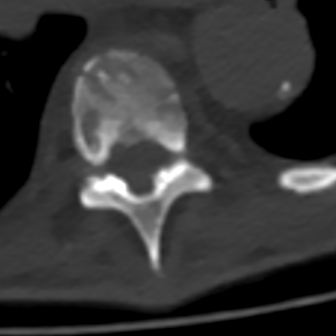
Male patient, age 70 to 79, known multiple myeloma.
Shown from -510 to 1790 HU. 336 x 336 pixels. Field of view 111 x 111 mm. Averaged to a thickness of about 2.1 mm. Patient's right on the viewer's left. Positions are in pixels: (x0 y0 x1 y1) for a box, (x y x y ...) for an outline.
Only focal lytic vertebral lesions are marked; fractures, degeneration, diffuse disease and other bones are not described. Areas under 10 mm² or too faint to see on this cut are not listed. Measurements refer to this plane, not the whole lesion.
Spine CT, axial close-up, virtual monoenergetic reconstruction at 40 keV; unenhanced low-dose dual-energy scan.
Thoracic spine.
This is T10.
The vertebra's cross-section is at (72 50 210 267).
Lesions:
12 mm focal lytic lesion, outline (90 69 95 72 98 83 104 87 106 96 90 89 89 82 81 73).
12 mm focal lytic lesion, outline (89 109 98 113 95 128 92 131 95 137 93 144 88 143 81 133 81 120).